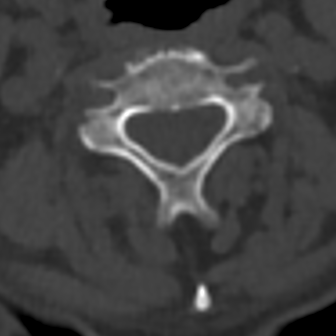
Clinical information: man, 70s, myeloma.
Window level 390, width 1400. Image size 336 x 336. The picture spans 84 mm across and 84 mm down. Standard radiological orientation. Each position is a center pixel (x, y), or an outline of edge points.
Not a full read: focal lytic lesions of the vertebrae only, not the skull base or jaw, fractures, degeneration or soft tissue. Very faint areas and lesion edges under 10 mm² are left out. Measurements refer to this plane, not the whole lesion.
Spine CT, axial close-up, conventional image; unenhanced low-dose dual-energy scan.
The slice lies in the cervical spine.
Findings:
No lytic lesion was outlined on this cut.